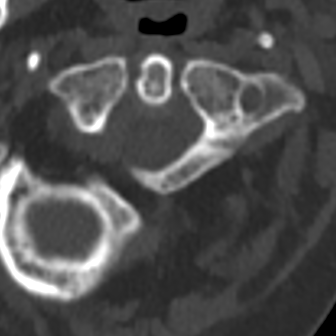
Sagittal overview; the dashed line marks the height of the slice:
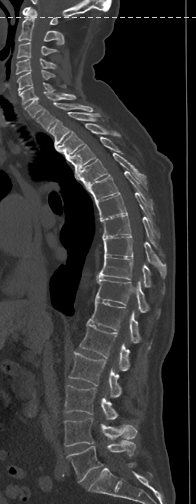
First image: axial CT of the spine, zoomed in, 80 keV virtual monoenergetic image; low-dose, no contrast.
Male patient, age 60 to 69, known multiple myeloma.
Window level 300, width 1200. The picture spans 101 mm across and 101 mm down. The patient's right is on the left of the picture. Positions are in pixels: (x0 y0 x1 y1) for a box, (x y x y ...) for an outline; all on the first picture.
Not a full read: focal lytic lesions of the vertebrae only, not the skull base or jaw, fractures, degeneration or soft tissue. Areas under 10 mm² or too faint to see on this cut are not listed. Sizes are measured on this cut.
The slice cuts parts of C1 and C2.
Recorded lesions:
No focal lytic lesion is marked on this image.